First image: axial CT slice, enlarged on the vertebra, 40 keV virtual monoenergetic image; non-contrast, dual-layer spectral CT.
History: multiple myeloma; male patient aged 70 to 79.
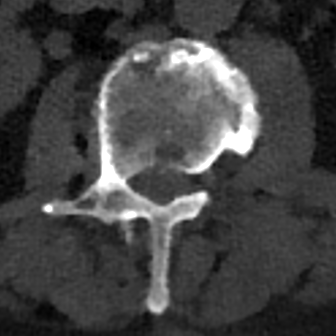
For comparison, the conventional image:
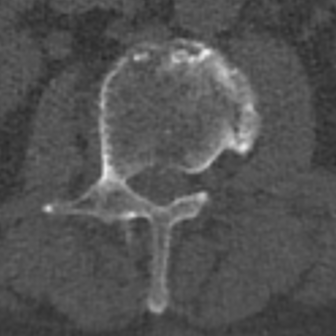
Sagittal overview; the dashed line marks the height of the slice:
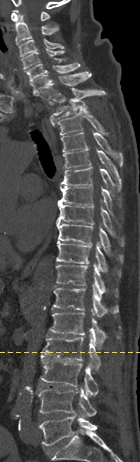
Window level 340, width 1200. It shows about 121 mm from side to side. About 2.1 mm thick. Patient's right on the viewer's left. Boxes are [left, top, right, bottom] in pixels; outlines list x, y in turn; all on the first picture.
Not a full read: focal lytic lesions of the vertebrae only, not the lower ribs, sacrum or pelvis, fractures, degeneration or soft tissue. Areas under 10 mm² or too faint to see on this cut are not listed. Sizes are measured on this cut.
Level: L2.
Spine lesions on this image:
- Lytic lesion, 1.0 x 0.6 cm, at [131, 57, 157, 75].